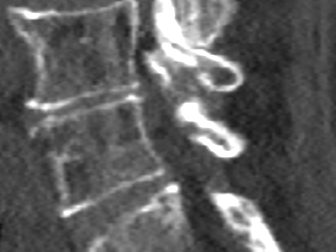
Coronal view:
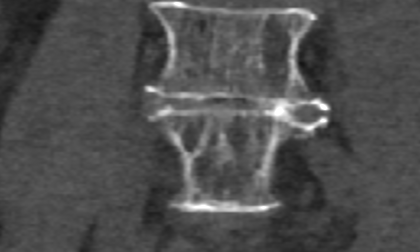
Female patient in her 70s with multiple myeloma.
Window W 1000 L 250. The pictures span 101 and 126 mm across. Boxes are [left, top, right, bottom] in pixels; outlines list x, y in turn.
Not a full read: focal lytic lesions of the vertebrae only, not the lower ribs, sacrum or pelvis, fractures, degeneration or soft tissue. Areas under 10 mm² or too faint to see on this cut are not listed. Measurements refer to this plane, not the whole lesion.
Sagittal and coronal CT close-ups of one vertebra, conventional image; non-contrast, dual-layer spectral CT.
Lumbar spine.
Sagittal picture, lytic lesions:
2.5 x 1.5 cm focal osteolytic lesion, in 2 parts (size of the first), outline [76, 17, 82, 20, 82, 35, 74, 37, 70, 33, 60, 40, 59, 45, 62, 49, 83, 45, 96, 48, 102, 53, 105, 79, 96, 83, 87, 78, 86, 68, 79, 59, 75, 66, 65, 68, 64, 74, 59, 75, 57, 63, 60, 52, 48, 44, 41, 31, 44, 24, 52, 31, 63, 23, 70, 24] and [113, 7, 130, 56]. 0.4 x 0.3 cm focal osteolytic lesion, at [217, 71, 229, 82]. Focal osteolytic lesion, 1.3 x 0.8 cm, in 2 parts (size of the first), [64, 160, 89, 200] and [43, 125, 72, 148]. 0.9 x 0.4 cm focal osteolytic lesion, at [90, 117, 104, 143]. Focal osteolytic lesion, 0.6 x 0.4 cm, at [119, 107, 131, 126].
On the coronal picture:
Focal osteolytic lesion, 2.4 x 0.8 cm, in 2 parts (size of the first), [262, 15, 290, 95] and [197, 18, 206, 30]. 1.7 x 1.1 cm focal osteolytic lesion, in 3 parts (size of the first), [194, 152, 243, 194], [226, 117, 248, 151] and [184, 120, 203, 151].